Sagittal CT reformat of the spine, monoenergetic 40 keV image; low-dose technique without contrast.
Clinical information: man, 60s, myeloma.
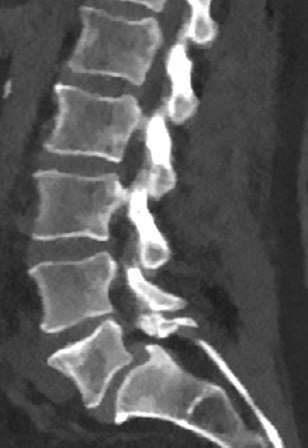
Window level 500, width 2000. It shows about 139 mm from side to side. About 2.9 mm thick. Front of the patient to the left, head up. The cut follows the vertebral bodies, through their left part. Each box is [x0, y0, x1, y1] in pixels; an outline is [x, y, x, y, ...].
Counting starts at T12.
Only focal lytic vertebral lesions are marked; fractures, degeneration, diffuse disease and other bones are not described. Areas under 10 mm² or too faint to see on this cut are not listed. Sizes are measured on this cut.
Levels shown: T12 to L5.
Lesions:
Focal osteolytic lesion, 8 by 4 mm, at [83, 184, 98, 195].